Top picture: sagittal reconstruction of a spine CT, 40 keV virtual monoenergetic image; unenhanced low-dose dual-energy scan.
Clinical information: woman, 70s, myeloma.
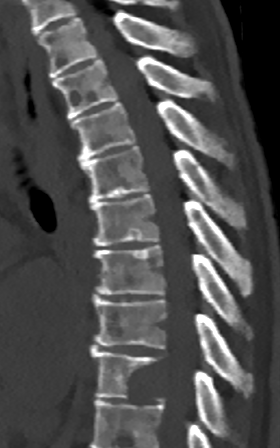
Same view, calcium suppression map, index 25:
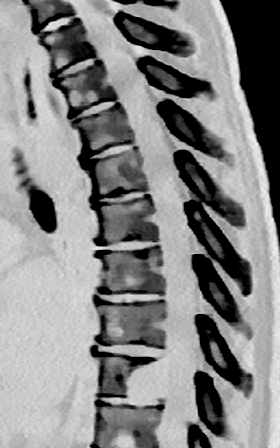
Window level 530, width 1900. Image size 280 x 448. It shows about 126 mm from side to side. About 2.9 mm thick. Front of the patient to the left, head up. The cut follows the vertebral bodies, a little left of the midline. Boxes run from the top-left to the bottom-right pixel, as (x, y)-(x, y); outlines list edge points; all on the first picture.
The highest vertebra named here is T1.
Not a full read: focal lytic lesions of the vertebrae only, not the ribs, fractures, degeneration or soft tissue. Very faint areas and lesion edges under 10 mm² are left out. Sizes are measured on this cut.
Vertebrae in view: T1 to T10.
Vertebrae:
T1: (22, 0)-(175, 33)
T2: (37, 11)-(191, 77)
T3: (53, 57)-(212, 118)
T4: (72, 100)-(232, 165)
T5: (81, 146)-(245, 226)
T6: (92, 196)-(251, 294)
T7: (95, 246)-(240, 325)
T8: (94, 296)-(251, 388)
T9: (90, 346)-(225, 435)
T10: (91, 400)-(210, 447)
Spine lesions on this image:
Osteolytic lesion, 7 x 6 mm, at (55, 52)-(67, 67). 7 x 5 mm osteolytic lesion, seen as 2 separate areas, of which the first was measured, (70, 90)-(81, 105) and (87, 91)-(95, 101). 10 x 6 mm osteolytic lesion, at (92, 134)-(112, 149). Osteolytic lesion, 6 x 3 mm, at (107, 162)-(117, 173). Osteolytic lesion, 10 x 6 mm, at (108, 312)-(121, 334). 26 x 14 mm osteolytic lesion, outline (168, 356) (175, 357) (178, 362) (171, 373) (160, 380) (150, 383) (143, 393) (131, 395) (122, 370) (125, 368) (131, 372) (138, 365) (149, 365) (157, 359). Partly visible osteolytic lesion, at (112, 431)-(134, 447).
Summary: seven osteolytic lesions.